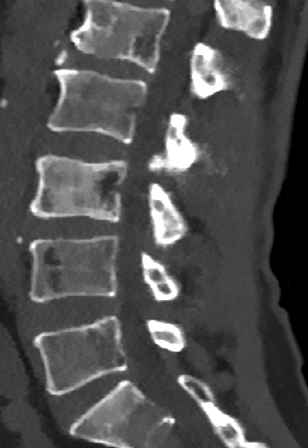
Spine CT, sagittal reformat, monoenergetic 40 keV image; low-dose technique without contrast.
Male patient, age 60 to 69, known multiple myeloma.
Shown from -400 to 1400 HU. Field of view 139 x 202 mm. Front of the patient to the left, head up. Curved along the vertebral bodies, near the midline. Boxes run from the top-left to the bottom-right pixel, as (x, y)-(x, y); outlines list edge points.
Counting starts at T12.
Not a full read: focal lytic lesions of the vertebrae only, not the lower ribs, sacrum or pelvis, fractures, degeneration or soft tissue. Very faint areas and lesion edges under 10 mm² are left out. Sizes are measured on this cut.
Vertebrae in view: T12 to L5.
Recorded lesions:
Osteolytic lesion, 12 by 9 mm, at (134, 33)-(154, 59). 9 by 6 mm osteolytic lesion, at (40, 191)-(52, 210). 17 by 11 mm osteolytic lesion, at (94, 172)-(119, 208). Osteolytic lesion, 9 by 7 mm, seen as 2 separate areas, of which the first was measured, (45, 247)-(60, 266) and (49, 271)-(60, 290).
Total: four osteolytic lesions. The largest measures 17 by 11 mm.